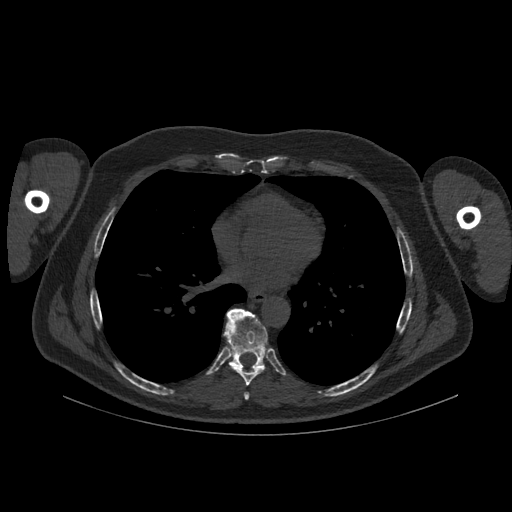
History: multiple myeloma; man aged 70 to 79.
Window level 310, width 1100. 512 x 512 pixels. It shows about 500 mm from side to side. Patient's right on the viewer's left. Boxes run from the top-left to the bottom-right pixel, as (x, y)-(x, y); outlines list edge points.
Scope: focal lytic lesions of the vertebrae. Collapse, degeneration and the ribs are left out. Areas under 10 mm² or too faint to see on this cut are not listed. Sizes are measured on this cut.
Axial CT slice of the trunk, conventional reconstruction; unenhanced low-dose dual-energy scan.
Region: thoracic spine.
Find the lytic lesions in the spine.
19 by 10 mm focal osteolytic lesion, at (240, 317)-(257, 330).
In all, one focal osteolytic lesion on this image.